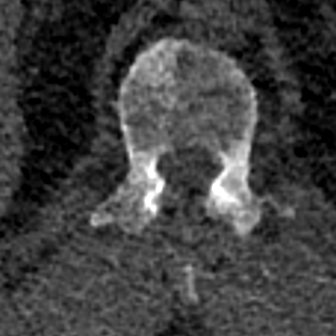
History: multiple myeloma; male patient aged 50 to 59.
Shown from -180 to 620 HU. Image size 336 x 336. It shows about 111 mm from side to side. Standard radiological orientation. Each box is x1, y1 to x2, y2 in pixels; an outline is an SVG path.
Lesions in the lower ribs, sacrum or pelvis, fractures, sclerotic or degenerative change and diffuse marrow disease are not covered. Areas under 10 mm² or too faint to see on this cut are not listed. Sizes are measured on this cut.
Axial CT slice, enlarged on the vertebra, conventional image; low-dose, no contrast.
Region: thoracic and lumbar spine.
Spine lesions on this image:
Focal osteolytic lesion, 0.6 x 0.5 cm, at x1=177 y1=51 x2=193 y2=68.
In all, one focal osteolytic lesion on this image.